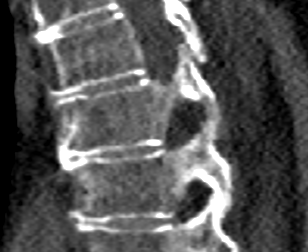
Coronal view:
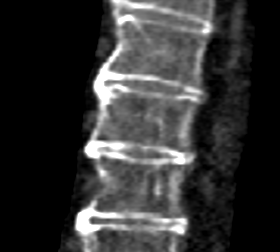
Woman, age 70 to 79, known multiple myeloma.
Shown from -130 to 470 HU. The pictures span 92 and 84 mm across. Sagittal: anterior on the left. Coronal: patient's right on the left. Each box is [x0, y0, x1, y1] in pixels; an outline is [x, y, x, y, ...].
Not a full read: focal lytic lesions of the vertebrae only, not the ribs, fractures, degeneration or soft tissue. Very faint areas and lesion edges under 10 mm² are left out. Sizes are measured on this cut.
Spine CT, one level in sagittal and coronal reformats, standard (polyenergetic) image; non-contrast, dual-layer spectral CT.
The pictures show the thoracic spine.
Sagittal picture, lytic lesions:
[{"label": "osteolytic lesion", "size": "partly shown", "location": "[38, 0, 84, 21]", "density": "attenuation near 50 HU"},
{"label": "osteolytic lesion", "size": "8 x 7 mm", "location": "[81, 108, 108, 131]"}]
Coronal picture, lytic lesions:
[{"label": "osteolytic lesion", "size": "7 x 5 mm", "location": "[163, 109, 181, 131]"},
{"label": "osteolytic lesion", "size": "18 x 15 mm", "location": "outline [166, 164, 171, 166, 168, 181, 164, 184, 158, 178, 153, 185, 153, 195, 158, 199, 163, 187, 167, 187, 168, 201, 165, 211, 168, 215, 142, 211, 141, 207, 145, 205, 149, 185, 144, 181, 125, 185, 121, 177, 133, 172, 135, 167, 142, 166, 146, 172, 155, 172]", "density": "attenuation near 40 HU"}]
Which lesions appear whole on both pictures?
The lesion at [81, 108, 108, 131] (sagittal) is the one at [163, 109, 181, 131] (coronal): 8 mm front to back, 6 mm side to side, 7 mm tall.